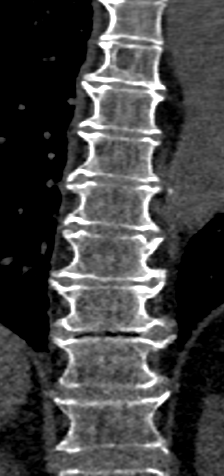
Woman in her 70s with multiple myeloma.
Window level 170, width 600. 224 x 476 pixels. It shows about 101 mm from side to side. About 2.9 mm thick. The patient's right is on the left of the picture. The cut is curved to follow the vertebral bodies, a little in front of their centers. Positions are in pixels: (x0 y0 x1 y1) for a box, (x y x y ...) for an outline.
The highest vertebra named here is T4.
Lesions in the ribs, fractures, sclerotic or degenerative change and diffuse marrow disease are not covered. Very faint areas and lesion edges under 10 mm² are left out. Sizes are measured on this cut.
Coronal reconstruction of a spine CT, conventional image; unenhanced low-dose dual-energy scan.
Levels shown: T4 to L1.
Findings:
Lytic lesion, 18 x 10 mm, at (116 48 150 74). 8 x 4 mm lytic lesion, at (105 103 113 119). Lytic lesion, 9 x 6 mm, at (95 142 113 155). 16 x 7 mm lytic lesion, at (82 244 116 262). 4 x 3 mm lytic lesion, at (97 419 106 425).
Total: five lytic lesions.